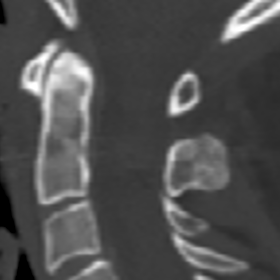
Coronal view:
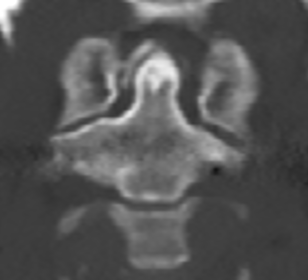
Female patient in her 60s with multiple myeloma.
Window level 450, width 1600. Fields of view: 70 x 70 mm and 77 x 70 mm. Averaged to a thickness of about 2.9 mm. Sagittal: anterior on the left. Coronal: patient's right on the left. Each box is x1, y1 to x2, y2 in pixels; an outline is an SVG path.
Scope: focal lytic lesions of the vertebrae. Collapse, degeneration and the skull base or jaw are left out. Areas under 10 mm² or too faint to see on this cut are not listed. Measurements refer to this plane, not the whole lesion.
Sagittal and coronal CT close-ups of one vertebra, virtual monoenergetic reconstruction at 80 keV; unenhanced low-dose dual-energy scan.
The pictures show the cervical spine.
The pictures are centered on C2. Also in view: C1, C3 and C4.
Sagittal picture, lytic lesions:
No focal lytic lesion is marked on this image.
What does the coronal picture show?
No lytic lesion was outlined on this cut.